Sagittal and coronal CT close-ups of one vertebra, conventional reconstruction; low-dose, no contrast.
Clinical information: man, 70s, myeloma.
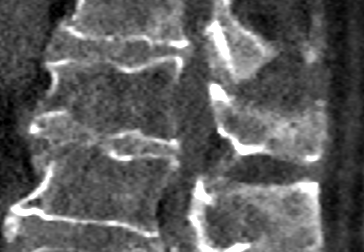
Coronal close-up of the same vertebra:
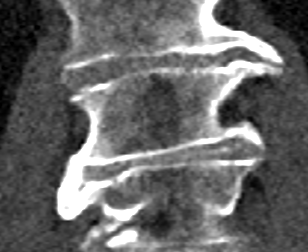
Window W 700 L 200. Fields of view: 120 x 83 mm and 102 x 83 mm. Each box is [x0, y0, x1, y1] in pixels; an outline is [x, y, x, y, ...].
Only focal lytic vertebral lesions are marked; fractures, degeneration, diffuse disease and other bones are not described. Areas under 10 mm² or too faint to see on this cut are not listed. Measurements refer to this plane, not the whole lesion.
Region: lumbar spine.
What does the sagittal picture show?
Focal osteolytic lesion, 0.5 x 0.5 cm, at [153, 69, 169, 84]. 1.4 x 0.8 cm focal osteolytic lesion, at [206, 208, 231, 246].
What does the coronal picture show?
0.9 x 0.5 cm focal osteolytic lesion, at [153, 78, 174, 97].
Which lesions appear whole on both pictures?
The lesion at [153, 69, 169, 84] (sagittal) is the one at [153, 78, 174, 97] (coronal): 5 mm front to back, 7 mm side to side, 6 mm tall.